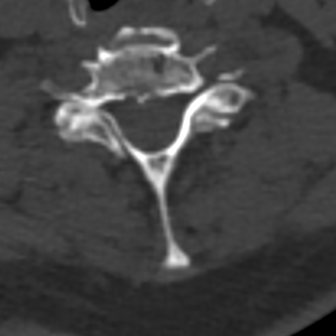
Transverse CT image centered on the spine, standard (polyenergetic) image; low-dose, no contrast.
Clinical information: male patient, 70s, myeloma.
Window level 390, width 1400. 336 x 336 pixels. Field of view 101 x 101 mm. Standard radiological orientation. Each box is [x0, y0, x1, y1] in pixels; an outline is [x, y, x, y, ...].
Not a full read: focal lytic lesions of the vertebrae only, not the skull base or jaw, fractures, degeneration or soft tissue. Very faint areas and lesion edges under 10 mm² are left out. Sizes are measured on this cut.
The slice lies in the cervical spine.
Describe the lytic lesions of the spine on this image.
[{"label": "focal lytic lesion", "size": "6 mm", "location": "[151, 54, 166, 72]"}]